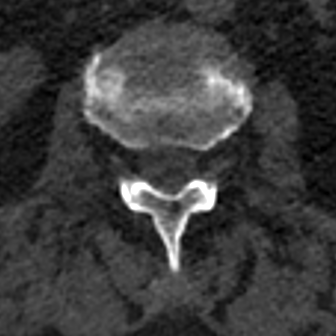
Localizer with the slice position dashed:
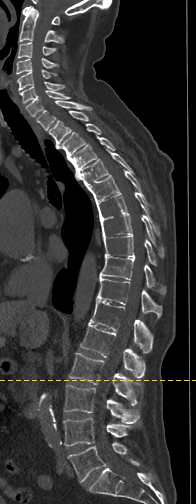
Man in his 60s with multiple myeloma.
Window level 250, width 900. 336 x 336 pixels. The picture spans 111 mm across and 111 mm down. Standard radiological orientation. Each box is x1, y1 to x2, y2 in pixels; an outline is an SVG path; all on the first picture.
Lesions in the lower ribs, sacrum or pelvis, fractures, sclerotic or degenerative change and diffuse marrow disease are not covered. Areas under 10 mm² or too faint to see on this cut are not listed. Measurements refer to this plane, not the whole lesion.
Top picture: axial CT of the spine, zoomed in, conventional image; non-contrast, dual-layer spectral CT.
Level: L2.
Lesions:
No lytic lesion is recorded on this cut.